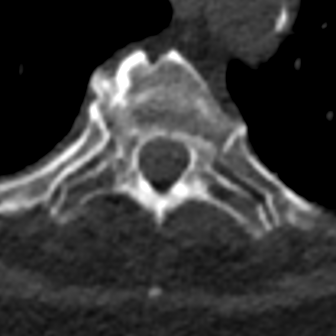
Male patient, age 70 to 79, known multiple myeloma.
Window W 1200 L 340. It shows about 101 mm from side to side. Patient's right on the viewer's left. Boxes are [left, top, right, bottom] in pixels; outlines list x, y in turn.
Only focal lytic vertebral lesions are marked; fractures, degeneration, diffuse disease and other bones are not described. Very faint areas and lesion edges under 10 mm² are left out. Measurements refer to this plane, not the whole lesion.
Axial CT of the spine, zoomed in, standard (polyenergetic) image; low-dose, no contrast.
Region: thoracic spine.
Findings:
No lytic lesion was outlined on this cut.